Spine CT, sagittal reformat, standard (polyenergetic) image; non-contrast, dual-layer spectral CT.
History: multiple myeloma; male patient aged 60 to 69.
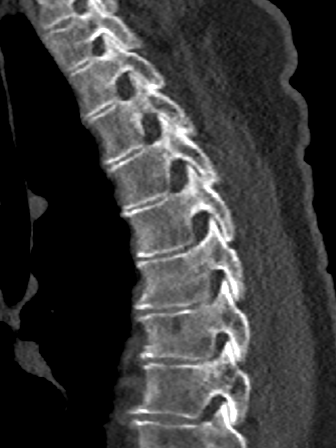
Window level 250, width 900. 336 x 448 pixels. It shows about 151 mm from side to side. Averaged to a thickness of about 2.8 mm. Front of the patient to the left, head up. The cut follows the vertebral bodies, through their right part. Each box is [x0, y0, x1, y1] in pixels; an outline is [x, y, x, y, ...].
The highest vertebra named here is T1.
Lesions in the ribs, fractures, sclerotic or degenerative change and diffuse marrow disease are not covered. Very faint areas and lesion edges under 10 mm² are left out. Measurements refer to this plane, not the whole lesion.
Levels shown: T1 to T10.
Lesions:
Lytic lesion, 0.4 x 0.3 cm, at [137, 181, 145, 188].
Lytic lesion, 0.8 x 0.4 cm, at [172, 318, 181, 335].
Lytic lesion, 0.6 x 0.5 cm, at [199, 339, 210, 349].
Lytic lesion, partly visible, at [158, 430, 197, 447].